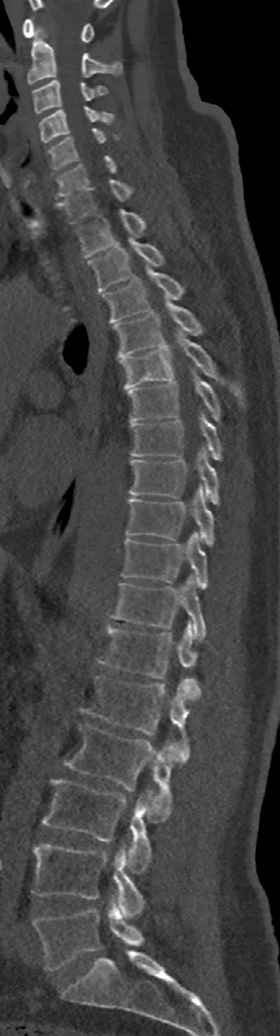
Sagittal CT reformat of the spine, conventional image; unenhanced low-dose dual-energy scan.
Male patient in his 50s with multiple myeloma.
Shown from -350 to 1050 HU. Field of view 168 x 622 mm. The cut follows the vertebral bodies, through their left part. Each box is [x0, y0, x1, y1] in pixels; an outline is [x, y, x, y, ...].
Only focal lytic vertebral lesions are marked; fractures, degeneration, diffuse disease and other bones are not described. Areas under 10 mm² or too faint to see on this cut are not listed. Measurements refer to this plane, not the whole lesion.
The image shows C1 to L5.
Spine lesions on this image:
| Label | Size on this cut | Position |
|---|---|---|
| focal osteolytic lesion | 6 mm | [36, 61, 42, 70] |
| focal osteolytic lesion | 5 mm | [45, 128, 51, 134] |
| focal osteolytic lesion | 8 mm | [189, 348, 199, 356] |
| focal osteolytic lesion | 6 mm | [49, 855, 56, 861] |